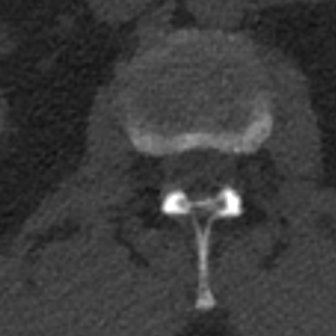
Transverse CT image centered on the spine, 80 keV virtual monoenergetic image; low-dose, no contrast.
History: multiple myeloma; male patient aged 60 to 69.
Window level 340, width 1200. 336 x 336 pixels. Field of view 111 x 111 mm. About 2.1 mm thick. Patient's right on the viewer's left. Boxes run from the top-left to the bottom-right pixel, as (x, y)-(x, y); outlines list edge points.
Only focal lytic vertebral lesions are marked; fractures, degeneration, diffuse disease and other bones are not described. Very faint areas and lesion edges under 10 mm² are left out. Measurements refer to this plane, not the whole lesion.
The slice lies in the lumbar spine.
Level: L1.
Spine lesions on this image:
No lytic lesion is recorded on this cut.